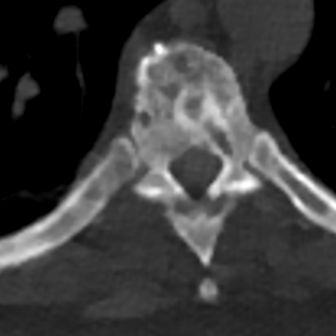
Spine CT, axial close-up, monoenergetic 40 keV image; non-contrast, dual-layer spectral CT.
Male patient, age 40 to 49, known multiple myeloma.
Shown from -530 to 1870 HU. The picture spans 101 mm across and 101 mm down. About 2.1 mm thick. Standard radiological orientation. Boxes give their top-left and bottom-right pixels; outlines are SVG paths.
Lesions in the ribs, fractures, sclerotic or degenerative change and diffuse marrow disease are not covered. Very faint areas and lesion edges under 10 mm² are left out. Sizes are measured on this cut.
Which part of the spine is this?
Region: thoracic spine.
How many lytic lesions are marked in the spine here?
Four focal lytic lesions.
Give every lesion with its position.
4 by 3 mm focal lytic lesion, at x1=139 y1=112 x2=150 y2=126.
6 by 5 mm focal lytic lesion, at x1=159 y1=83 x2=176 y2=98.
10 by 5 mm focal lytic lesion, outline M172 54H182L187 65L198 70L199 74L190 79L177 71L171 61Z.
9 by 3 mm focal lytic lesion, at x1=210 y1=132 x2=231 y2=153.